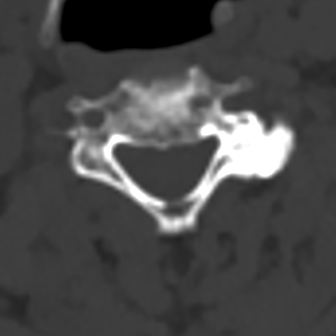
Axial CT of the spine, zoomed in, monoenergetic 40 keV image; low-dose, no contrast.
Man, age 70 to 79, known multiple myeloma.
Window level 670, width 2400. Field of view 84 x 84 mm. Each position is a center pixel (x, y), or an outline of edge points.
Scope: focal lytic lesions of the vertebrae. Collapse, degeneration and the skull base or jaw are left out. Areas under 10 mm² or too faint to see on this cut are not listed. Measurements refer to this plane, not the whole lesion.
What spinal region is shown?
Region: cervical spine.
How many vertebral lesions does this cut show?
One focal lytic lesion.
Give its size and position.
- Focal lytic lesion, 5 by 3 mm, at center (199, 103).